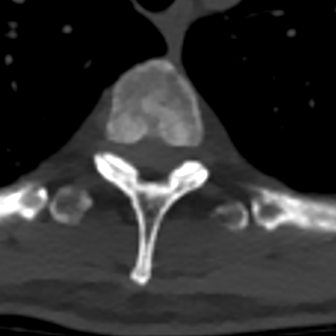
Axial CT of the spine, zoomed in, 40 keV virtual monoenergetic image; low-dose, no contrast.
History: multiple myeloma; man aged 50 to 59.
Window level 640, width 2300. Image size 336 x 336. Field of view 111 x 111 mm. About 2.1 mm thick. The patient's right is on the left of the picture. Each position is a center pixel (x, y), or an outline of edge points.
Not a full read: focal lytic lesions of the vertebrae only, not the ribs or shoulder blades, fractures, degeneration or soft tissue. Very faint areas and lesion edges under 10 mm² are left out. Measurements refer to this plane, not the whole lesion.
Region: thoracic spine.
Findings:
- Lytic lesion, 12 x 6 mm, outline (167, 75) (176, 76) (177, 82) (188, 99) (188, 106) (181, 106) (178, 98) (169, 99).